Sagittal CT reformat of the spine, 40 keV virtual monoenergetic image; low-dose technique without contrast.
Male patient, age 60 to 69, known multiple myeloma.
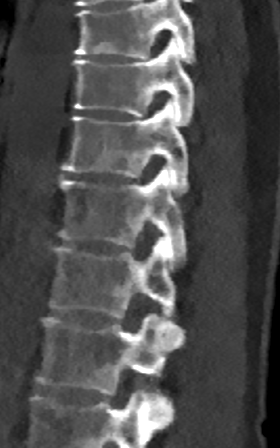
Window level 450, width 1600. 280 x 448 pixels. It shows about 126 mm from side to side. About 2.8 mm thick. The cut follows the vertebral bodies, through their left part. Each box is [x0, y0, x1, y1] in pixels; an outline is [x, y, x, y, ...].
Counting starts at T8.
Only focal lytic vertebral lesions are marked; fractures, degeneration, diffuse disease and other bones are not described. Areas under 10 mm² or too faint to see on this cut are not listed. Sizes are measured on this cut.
The image shows T8 to L2.
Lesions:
Osteolytic lesion, 1.6 x 0.7 cm, at [73, 189, 88, 222]. Osteolytic lesion, 0.8 x 0.6 cm, at [56, 331, 68, 345]. Osteolytic lesion, 1.1 x 0.5 cm, seen as 2 separate areas, of which the first was measured, [50, 421, 72, 432] and [37, 407, 55, 419].
In all, three osteolytic lesions on this image. Largest: 1.6 x 0.7 cm.